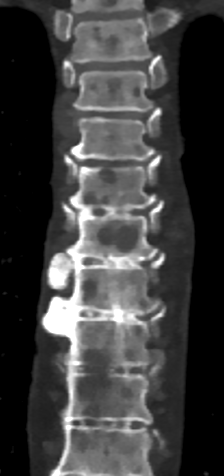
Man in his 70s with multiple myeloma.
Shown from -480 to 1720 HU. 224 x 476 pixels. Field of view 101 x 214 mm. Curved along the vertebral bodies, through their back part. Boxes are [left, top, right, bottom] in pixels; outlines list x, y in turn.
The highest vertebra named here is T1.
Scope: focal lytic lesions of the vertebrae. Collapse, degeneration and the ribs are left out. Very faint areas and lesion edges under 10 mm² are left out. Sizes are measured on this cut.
Coronal reconstruction of a spine CT, 40 keV virtual monoenergetic image; unenhanced low-dose dual-energy scan.
Vertebrae in view: T1 to T10.
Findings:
Lytic lesion, 5 x 4 mm, at [106, 35, 117, 45]. Lytic lesion, 9 x 6 mm, at [108, 77, 120, 95]. 8 x 6 mm lytic lesion, in 2 parts (size of the first), [99, 168, 115, 183] and [84, 193, 97, 203]. Lytic lesion, 19 x 12 mm, at [97, 225, 137, 251]. 10 x 6 mm lytic lesion, at [82, 280, 96, 299]. 12 x 7 mm lytic lesion, at [83, 349, 106, 364]. Lytic lesion, 21 x 15 mm, in 2 parts (size of the first), outline [100, 373, 104, 373, 111, 381, 111, 385, 108, 388, 102, 389, 100, 391, 101, 394, 94, 398, 94, 401, 100, 407, 100, 416, 85, 415, 83, 413, 84, 409, 91, 406, 92, 402, 79, 395, 76, 385, 80, 379] and [123, 388, 131, 396].
In all, seven lytic lesions on this image. Largest: 21 x 15 mm.